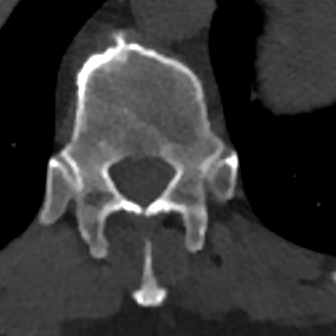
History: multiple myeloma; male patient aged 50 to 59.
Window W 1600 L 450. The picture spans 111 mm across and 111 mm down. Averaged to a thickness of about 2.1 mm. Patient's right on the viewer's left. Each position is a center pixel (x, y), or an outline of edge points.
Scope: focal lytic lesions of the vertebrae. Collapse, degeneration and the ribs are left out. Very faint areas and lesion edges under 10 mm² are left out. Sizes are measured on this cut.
Transverse CT image centered on the spine, virtual monoenergetic reconstruction at 40 keV; low-dose, no contrast.
Region: thoracic spine.
The slice cuts parts of T11 and T12.
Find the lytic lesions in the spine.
7 by 4 mm lytic lesion, at center (94, 197).
In all, one lytic lesion on this image.